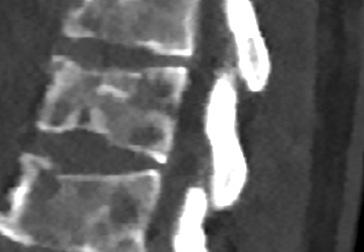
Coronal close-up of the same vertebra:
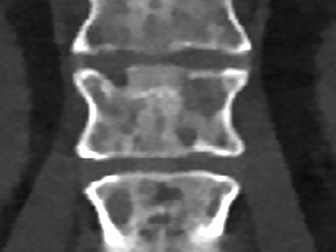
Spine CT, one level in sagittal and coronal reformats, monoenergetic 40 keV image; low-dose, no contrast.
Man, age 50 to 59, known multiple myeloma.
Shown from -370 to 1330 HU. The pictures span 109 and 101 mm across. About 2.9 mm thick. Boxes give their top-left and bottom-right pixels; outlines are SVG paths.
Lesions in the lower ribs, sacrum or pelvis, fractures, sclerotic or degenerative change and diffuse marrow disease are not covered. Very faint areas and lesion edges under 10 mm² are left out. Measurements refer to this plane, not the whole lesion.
The pictures show the thoracic and lumbar spine.
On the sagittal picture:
5 x 3 mm osteolytic lesion, at x1=84 y1=14 x2=99 y2=26.
8 x 5 mm osteolytic lesion, at x1=50 y1=101 x2=70 y2=124.
13 x 9 mm osteolytic lesion, in 2 parts (size of the first), x1=129 y1=77 x2=169 y2=108 and x1=84 y1=75 x2=101 y2=88.
10 x 6 mm osteolytic lesion, at x1=129 y1=127 x2=162 y2=145.
17 x 8 mm osteolytic lesion, in 2 parts (size of the first), outline M42 169L52 172L60 186L54 196L45 201V215L37 222H25L24 218L30 213V193Z and x1=97 y1=190 x2=137 y2=230.
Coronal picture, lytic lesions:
- 8 x 5 mm osteolytic lesion, at x1=86 y1=21 x2=103 y2=45.
- 6 x 3 mm osteolytic lesion, at x1=120 y1=116 x2=136 y2=133.
- 6 x 6 mm osteolytic lesion, at x1=176 y1=128 x2=196 y2=146.
- 15 x 12 mm osteolytic lesion, at x1=178 y1=78 x2=224 y2=118.
- 10 x 7 mm osteolytic lesion, in 2 parts (size of the first), x1=106 y1=194 x2=129 y2=225 and x1=206 y1=184 x2=224 y2=216.
- 10 x 6 mm osteolytic lesion, at x1=148 y1=184 x2=180 y2=205.
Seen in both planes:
The lesion at x1=129 y1=127 x2=162 y2=145 (sagittal) is the one at x1=176 y1=128 x2=196 y2=146 (coronal): 10 mm front to back, 6 mm side to side, 6 mm tall.